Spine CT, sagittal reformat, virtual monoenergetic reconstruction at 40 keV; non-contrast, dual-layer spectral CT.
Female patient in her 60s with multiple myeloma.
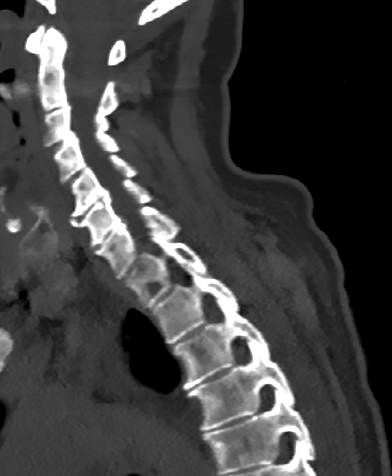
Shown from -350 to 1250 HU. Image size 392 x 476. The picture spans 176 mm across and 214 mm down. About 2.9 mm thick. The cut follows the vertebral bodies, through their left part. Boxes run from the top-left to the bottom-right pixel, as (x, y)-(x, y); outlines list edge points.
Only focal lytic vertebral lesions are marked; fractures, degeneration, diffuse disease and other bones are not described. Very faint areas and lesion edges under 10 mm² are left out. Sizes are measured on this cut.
Vertebrae in view: C1 to T6.
Lesions:
| Finding | Size | Location |
|---|---|---|
| focal lytic lesion | 0.7 x 0.6 cm | (147, 282)-(161, 295) |
| focal lytic lesion | 1.0 x 0.6 cm | (190, 344)-(207, 362) |
| focal lytic lesion | 0.6 x 0.3 cm | (243, 438)-(250, 450) |